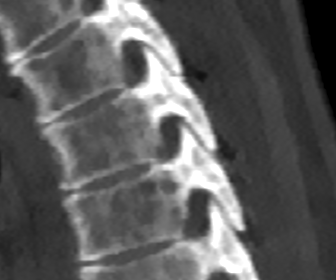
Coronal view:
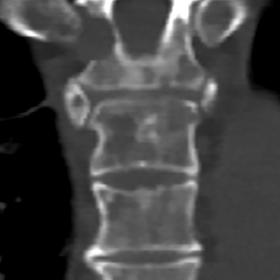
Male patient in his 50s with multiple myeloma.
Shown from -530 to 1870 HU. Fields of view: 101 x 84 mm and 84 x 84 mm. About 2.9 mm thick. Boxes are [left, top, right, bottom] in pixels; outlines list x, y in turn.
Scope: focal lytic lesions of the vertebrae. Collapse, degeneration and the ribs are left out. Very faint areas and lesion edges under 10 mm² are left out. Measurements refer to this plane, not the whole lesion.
Sagittal and coronal CT close-ups of one vertebra, monoenergetic 40 keV image; low-dose, no contrast.
Region: thoracic spine.
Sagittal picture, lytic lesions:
- Lytic lesion, partly visible, outline [0, 0, 37, 0, 56, 15, 57, 20, 43, 22, 41, 33, 36, 34, 27, 45, 21, 45, 16, 37, 21, 36, 23, 31, 9, 17, 12, 15, 11, 12, 0, 6].
- Lytic lesion, 1.9 x 1.5 cm, outline [78, 40, 82, 41, 86, 48, 86, 58, 80, 69, 89, 80, 89, 86, 71, 95, 62, 87, 58, 71, 51, 62, 44, 67, 31, 67, 30, 63, 47, 60, 52, 54, 66, 54].
- Lytic lesion, 2.2 x 1.7 cm, outline [106, 105, 124, 112, 118, 117, 118, 127, 123, 137, 85, 138, 85, 144, 93, 150, 97, 150, 99, 144, 106, 147, 109, 167, 81, 169, 81, 157, 71, 146, 71, 136, 65, 130, 76, 128, 86, 137, 88, 134, 84, 123, 94, 115, 104, 114, 103, 108].
- Lytic lesion, 1.7 x 1.3 cm, seen as 2 separate areas, of which the first was measured, [110, 181, 159, 229] and [170, 209, 184, 225].
- Lytic lesion, 0.6 x 0.4 cm, at [160, 177, 177, 193].
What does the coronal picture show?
- Lytic lesion, 2.1 x 1.3 cm, seen as 3 separate areas, of which the first was measured, outline [128, 112, 138, 113, 131, 135, 136, 142, 147, 142, 152, 145, 155, 151, 152, 159, 134, 159, 128, 155, 120, 161, 117, 154, 110, 153, 106, 148, 115, 131, 104, 118, 99, 117, 100, 113], outline [170, 101, 180, 103, 193, 117, 178, 133, 158, 133, 166, 128] and [164, 140, 187, 163].
- Lytic lesion, 1.0 x 0.7 cm, at [109, 195, 140, 219].